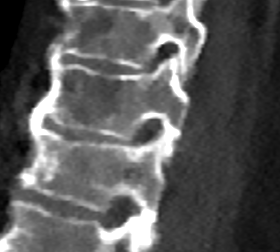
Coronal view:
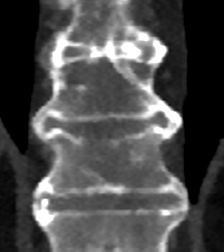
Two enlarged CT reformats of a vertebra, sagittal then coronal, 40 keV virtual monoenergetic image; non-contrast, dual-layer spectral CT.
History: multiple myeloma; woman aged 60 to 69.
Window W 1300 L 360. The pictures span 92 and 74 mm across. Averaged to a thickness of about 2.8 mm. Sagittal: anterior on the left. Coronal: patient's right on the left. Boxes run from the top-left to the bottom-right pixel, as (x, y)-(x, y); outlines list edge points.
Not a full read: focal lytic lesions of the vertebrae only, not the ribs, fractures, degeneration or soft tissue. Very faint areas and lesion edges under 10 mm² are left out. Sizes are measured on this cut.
Thoracic spine.
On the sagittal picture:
- 14 mm lytic lesion, outline (99, 10) (111, 16) (111, 26) (107, 31) (87, 38) (81, 45) (78, 42) (81, 23) (95, 17).
- 16 mm lytic lesion, in 2 parts (size of the first), (81, 75)-(120, 110) and (75, 107)-(88, 120).
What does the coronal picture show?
- Partly shown lytic lesion, at (82, 0)-(112, 37).
- 23 mm lytic lesion, in 2 parts (size of the first), (67, 59)-(135, 111) and (136, 64)-(147, 78).